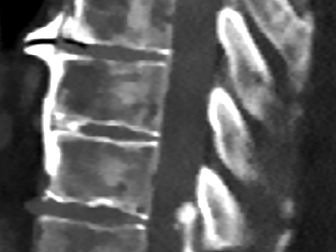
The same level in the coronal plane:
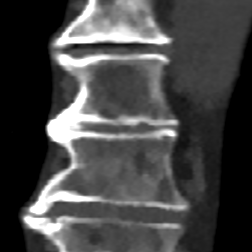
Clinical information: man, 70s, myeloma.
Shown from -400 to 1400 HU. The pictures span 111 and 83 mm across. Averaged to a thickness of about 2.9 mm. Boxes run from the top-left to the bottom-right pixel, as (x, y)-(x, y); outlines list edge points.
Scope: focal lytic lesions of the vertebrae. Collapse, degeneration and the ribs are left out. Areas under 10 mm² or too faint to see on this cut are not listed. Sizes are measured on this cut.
Sagittal and coronal CT close-ups of one vertebra, monoenergetic 40 keV image; non-contrast, dual-layer spectral CT.
The pictures show the thoracic spine.
Centered on T9. Also in view: T7, T8, T10 and T11.
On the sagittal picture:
[{"label": "osteolytic lesion", "size": "partly visible", "location": "(89, 0)-(127, 10)"},
{"label": "osteolytic lesion", "size": "partly visible", "location": "(151, 0)-(171, 29)"},
{"label": "osteolytic lesion", "size": "18 x 13 mm", "location": "(62, 62)-(102, 114)"}]
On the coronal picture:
[{"label": "osteolytic lesion", "size": "20 x 18 mm", "location": "outline (109, 63) (131, 65) (147, 80) (147, 94) (142, 97) (144, 102) (137, 112) (122, 110) (117, 104) (110, 102) (107, 106) (114, 117) (109, 118) (103, 116) (93, 102) (94, 96) (89, 87) (95, 79) (95, 72) (100, 66)"},
{"label": "osteolytic lesion", "size": "8 x 6 mm", "location": "seen as 2 separate areas, of which the first was measured, (154, 178)-(171, 202) and (134, 150)-(153, 173)"},
{"label": "osteolytic lesion", "size": "5 x 4 mm", "location": "(89, 229)-(100, 244)"}]
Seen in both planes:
The lesion at (62, 62)-(102, 114) (sagittal) is the one at (89, 63)-(147, 118) (coronal): 13 mm front to back, 19 mm side to side, 18 mm tall.